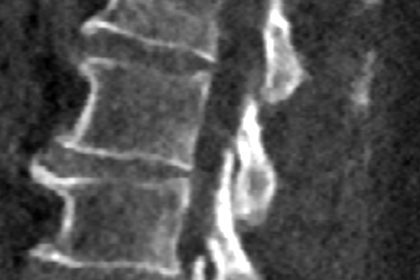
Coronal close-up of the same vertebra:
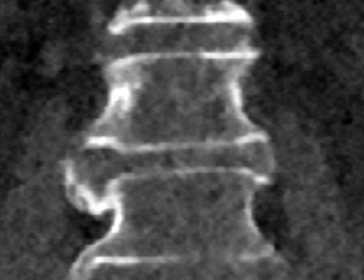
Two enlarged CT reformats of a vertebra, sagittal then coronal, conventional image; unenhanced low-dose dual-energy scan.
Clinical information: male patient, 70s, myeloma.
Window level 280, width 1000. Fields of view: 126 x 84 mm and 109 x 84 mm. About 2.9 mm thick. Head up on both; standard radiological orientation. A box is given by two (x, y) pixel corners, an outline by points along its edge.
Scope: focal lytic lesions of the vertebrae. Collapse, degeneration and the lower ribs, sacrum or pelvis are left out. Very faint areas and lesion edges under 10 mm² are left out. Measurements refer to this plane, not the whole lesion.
Region: lumbar spine.
The pictures are centered on L2. Also in view: L1 and L3.
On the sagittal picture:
| Finding | Size | Location |
|---|---|---|
| focal osteolytic lesion | 14 x 9 mm | (90, 108)-(126, 147) |
| focal osteolytic lesion | 10 x 6 mm | (78, 196)-(103, 219) |
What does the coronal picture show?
| Label | Size on this cut | Position |
|---|---|---|
| focal osteolytic lesion | 13 x 9 mm | (134, 101)-(168, 142) |
| focal osteolytic lesion | 5 x 3 mm | (207, 190)-(221, 202) |
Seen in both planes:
The lesion at (90, 108)-(126, 147) (sagittal) is the one at (134, 101)-(168, 142) (coronal): 11 mm front to back, 10 mm side to side, 12 mm tall.